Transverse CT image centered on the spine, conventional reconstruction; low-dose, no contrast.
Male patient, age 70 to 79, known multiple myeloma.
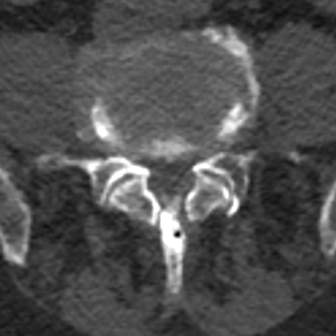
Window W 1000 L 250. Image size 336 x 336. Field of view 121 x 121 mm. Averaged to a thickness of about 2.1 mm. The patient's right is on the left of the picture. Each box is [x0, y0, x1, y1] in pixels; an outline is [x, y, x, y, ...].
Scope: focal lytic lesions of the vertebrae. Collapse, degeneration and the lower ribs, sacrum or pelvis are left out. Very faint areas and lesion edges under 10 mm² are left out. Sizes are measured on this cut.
Lumbar spine.
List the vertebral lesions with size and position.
No lytic lesion is recorded on this cut.